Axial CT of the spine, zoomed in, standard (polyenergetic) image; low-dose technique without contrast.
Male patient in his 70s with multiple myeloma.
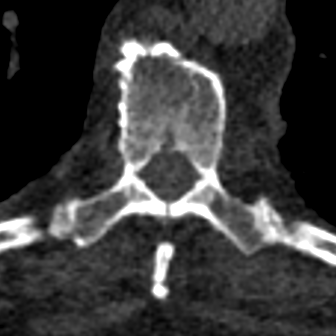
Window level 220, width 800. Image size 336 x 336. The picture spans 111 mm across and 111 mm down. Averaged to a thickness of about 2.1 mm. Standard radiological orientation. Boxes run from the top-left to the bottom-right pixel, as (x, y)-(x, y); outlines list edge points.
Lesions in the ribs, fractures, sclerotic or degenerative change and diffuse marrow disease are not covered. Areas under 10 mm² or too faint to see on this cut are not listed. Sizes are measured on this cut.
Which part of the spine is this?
The slice lies in the thoracic spine.
Levels in the slice: T8 and T9.
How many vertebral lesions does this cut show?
One osteolytic lesion.
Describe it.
Osteolytic lesion, 17 x 8 mm, at (136, 57)-(185, 81).